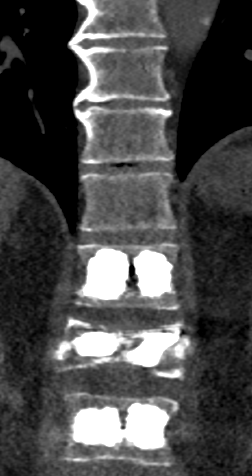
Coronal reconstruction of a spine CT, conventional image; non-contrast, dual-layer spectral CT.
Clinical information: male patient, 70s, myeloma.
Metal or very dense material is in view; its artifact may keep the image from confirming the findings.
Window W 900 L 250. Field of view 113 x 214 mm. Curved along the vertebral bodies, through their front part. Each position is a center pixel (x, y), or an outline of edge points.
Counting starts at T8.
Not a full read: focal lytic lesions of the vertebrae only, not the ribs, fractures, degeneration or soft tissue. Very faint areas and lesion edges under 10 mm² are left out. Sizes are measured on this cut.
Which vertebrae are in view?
The image shows T8 to L2.
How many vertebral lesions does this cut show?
One osteolytic lesion.
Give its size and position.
- 6 x 4 mm osteolytic lesion, at center (111, 24).